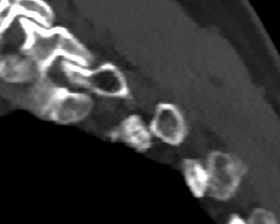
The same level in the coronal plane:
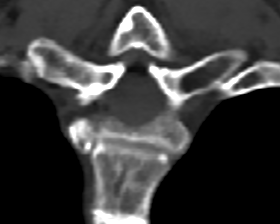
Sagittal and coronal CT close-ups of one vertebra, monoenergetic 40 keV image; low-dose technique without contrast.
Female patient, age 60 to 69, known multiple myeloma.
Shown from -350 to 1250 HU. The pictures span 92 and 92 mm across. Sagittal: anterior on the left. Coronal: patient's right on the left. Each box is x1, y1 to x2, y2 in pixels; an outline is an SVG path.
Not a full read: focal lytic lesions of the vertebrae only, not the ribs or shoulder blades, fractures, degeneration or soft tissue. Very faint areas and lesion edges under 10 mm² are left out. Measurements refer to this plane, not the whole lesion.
Cervical and thoracic spine.
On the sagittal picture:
8 x 6 mm focal osteolytic lesion, at x1=94 y1=72 x2=116 y2=90.
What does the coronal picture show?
12 x 6 mm focal osteolytic lesion, at x1=182 y1=67 x2=216 y2=91.
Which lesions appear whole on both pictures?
Sagittal x1=94 y1=72 x2=116 y2=90 matches coronal x1=182 y1=67 x2=216 y2=91.